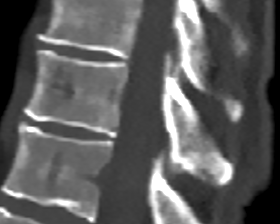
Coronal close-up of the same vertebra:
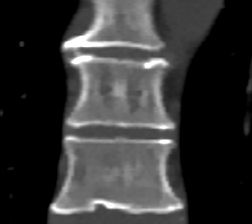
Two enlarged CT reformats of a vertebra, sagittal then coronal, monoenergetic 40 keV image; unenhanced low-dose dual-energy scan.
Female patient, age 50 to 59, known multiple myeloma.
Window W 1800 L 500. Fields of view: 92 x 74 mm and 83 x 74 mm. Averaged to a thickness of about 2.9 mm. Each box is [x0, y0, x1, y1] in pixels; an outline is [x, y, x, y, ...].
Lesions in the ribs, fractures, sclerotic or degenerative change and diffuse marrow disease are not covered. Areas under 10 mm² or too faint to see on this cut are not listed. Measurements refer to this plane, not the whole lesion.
Region: thoracic spine.
The pictures are centered on T10. Neighbors in view: T9, T11 and T12.
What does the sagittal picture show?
Lytic lesion, 11 x 9 mm, outline [58, 67, 64, 70, 63, 77, 71, 81, 74, 92, 70, 98, 64, 98, 63, 93, 56, 88, 52, 88, 50, 92, 46, 91]. Lytic lesion, 10 x 3 mm, at [48, 155, 59, 184].
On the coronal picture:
9 x 5 mm lytic lesion, seen as 2 separate areas, of which the first was measured, [127, 84, 141, 111] and [98, 69, 111, 95]. 5 x 4 mm lytic lesion, at [74, 166, 85, 181].